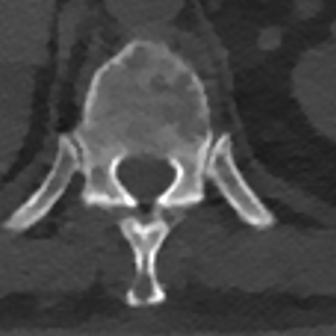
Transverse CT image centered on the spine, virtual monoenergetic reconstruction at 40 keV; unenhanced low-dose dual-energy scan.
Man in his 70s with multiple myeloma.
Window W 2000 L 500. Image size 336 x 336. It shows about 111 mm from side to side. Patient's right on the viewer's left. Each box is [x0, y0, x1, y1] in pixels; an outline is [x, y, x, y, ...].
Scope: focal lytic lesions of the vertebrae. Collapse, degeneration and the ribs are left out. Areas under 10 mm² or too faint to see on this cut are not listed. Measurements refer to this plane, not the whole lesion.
Thoracic spine.
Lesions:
- Focal osteolytic lesion, 7 x 5 mm, at [136, 278, 150, 297].
- Focal osteolytic lesion, 8 x 5 mm, at [127, 50, 146, 67].
- Focal osteolytic lesion, 13 x 6 mm, at [151, 74, 188, 93].